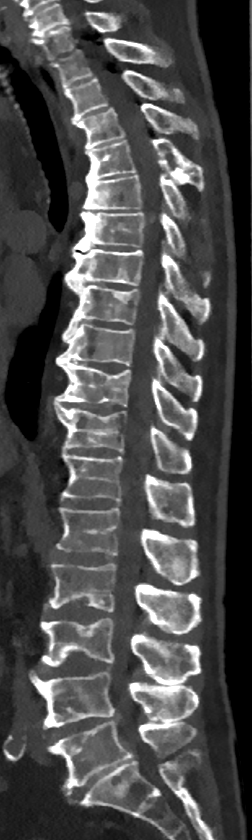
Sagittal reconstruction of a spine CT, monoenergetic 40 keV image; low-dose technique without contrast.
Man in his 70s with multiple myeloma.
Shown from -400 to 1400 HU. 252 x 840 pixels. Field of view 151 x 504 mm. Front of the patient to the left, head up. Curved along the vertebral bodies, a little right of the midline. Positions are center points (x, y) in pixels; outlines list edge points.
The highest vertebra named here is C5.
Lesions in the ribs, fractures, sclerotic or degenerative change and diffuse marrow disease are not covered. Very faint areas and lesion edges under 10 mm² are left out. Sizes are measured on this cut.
Levels shown: C5 to L5.
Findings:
| Label | Size on this cut | Position |
|---|---|---|
| lytic lesion | partly shown | center (33, 3) |
| lytic lesion | 7 x 4 mm | center (49, 43) |
| lytic lesion | 5 x 3 mm | center (121, 196) |
| lytic lesion | 6 x 5 mm | center (129, 304) |
| lytic lesion | 16 x 5 mm | center (92, 343) |
| lytic lesion | 9 x 6 mm | center (81, 422) |
| lytic lesion | 6 x 5 mm | center (65, 577) |
| lytic lesion | 20 x 15 mm | outline (71, 689) (73, 689) (73, 693) (76, 694) (78, 701) (84, 704) (86, 711) (77, 712) (72, 707) (67, 706) (65, 708) (66, 712) (63, 712) (61, 714) (56, 712) (54, 710) (54, 702) (58, 701) (66, 703) (69, 700) (71, 700) (73, 697) (67, 694) (67, 692) |
| lytic lesion | 5 x 4 mm | center (181, 706) |